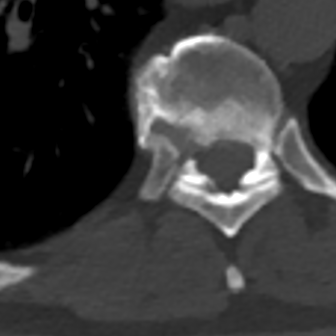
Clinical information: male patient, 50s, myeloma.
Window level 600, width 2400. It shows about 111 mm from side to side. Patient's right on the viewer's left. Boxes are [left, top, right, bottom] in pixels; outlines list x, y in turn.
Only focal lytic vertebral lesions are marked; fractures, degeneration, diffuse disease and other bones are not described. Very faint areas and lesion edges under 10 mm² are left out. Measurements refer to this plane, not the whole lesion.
Transverse CT image centered on the spine, 40 keV virtual monoenergetic image; non-contrast, dual-layer spectral CT.
Region: thoracic spine.
Vertebra: [138, 33, 282, 186].
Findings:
No lytic lesion was outlined on this cut.